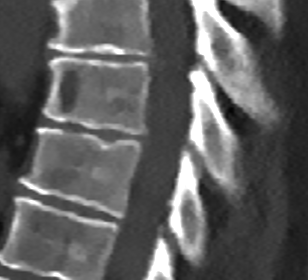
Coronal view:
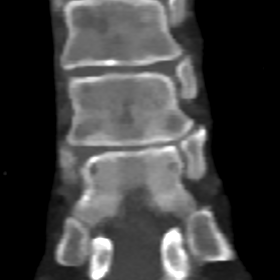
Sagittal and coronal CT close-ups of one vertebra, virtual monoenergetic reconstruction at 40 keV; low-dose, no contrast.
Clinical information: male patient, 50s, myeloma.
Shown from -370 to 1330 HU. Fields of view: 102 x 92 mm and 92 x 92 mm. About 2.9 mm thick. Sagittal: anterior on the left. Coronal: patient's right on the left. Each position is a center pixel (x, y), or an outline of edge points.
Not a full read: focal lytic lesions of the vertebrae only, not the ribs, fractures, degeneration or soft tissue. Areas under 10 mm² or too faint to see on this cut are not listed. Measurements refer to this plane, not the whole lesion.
The pictures show the thoracic spine.
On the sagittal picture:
- 14 x 6 mm focal osteolytic lesion, outline (70, 69) (76, 72) (79, 87) (73, 107) (65, 112) (60, 98) (60, 84) (63, 75).
- 10 x 5 mm focal osteolytic lesion, at center (123, 105).
- 6 x 4 mm focal osteolytic lesion, at center (59, 260).
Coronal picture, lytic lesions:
- 5 x 4 mm focal osteolytic lesion, at center (125, 116).
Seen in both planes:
The lesion at center (123, 105) (sagittal) is the one at center (125, 116) (coronal): 10 mm front to back, 5 mm side to side, 5 mm tall.